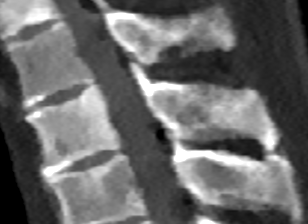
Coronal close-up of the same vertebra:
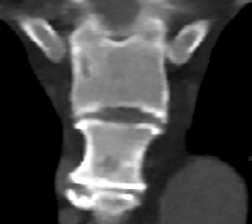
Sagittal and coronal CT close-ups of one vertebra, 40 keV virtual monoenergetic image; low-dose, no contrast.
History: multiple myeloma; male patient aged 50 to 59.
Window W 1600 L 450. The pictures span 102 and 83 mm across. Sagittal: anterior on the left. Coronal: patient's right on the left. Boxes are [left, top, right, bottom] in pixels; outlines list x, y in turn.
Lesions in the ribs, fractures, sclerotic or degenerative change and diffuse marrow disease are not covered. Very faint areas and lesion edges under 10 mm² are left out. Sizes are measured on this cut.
Region: thoracic spine.
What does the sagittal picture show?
Lytic lesion, 6 x 4 mm, at [55, 139, 66, 156].
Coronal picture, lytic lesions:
Lytic lesion, 7 x 2 mm, at [81, 56, 88, 77].
Lytic lesion, 7 x 5 mm, at [99, 156, 118, 171].
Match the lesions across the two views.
Sagittal [55, 139, 66, 156] matches coronal [99, 156, 118, 171]; AP 4 mm, transverse 6 mm, craniocaudal 6 mm.